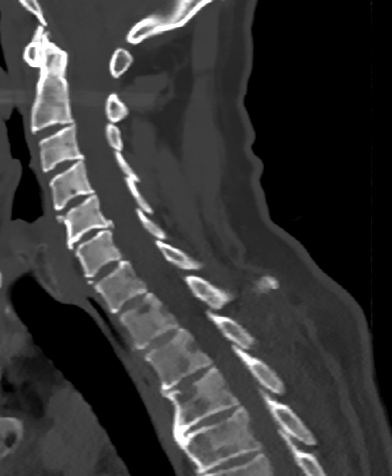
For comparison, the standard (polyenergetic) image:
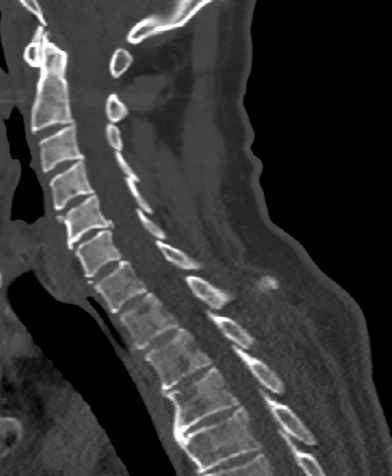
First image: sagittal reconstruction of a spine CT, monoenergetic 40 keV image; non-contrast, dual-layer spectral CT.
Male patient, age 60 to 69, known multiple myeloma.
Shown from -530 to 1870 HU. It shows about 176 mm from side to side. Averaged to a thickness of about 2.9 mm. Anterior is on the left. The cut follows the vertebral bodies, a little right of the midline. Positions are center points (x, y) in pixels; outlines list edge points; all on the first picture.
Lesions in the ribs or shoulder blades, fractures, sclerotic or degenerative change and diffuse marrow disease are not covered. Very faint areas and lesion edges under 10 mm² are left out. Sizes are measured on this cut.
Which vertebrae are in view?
The image shows C1 to T5.
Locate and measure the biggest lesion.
14 x 10 mm osteolytic lesion, outline (198, 434) (203, 434) (208, 438) (208, 444) (211, 446) (210, 449) (203, 449) (201, 451) (203, 453) (212, 452) (215, 460) (208, 461) (210, 458) (209, 456) (204, 456) (201, 453) (197, 456) (193, 450) (189, 449) (189, 447) (191, 447) (194, 450) (198, 447) (195, 441).
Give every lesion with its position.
7 x 5 mm osteolytic lesion, at center (143, 308).
7 x 5 mm osteolytic lesion, at center (182, 363).
6 x 4 mm osteolytic lesion, at center (192, 346).
10 x 7 mm osteolytic lesion, at center (186, 395).
8 x 6 mm osteolytic lesion, at center (200, 405).
14 x 10 mm osteolytic lesion, outline (198, 434) (203, 434) (208, 438) (208, 444) (211, 446) (210, 449) (203, 449) (201, 451) (203, 453) (212, 452) (215, 460) (208, 461) (210, 458) (209, 456) (204, 456) (201, 453) (197, 456) (193, 450) (189, 449) (189, 447) (191, 447) (194, 450) (198, 447) (195, 441).